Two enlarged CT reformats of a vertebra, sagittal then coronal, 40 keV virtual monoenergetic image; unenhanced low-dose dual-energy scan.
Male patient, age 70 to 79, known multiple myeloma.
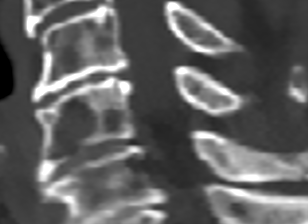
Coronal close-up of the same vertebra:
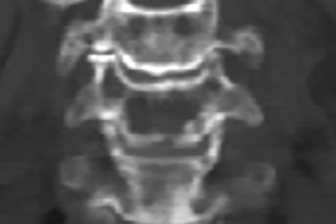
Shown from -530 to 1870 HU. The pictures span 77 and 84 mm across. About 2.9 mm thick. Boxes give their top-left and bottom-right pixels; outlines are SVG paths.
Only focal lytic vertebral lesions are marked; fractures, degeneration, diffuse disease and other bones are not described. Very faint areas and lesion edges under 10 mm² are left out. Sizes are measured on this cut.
Cervical spine.
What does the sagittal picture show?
| Finding | Size | Location |
|---|---|---|
| focal lytic lesion | 0.5 x 0.4 cm | in 2 parts (size of the first), x1=63 y1=45 x2=77 y2=64 and x1=96 y1=38 x2=112 y2=50 |
| focal lytic lesion | 1.6 x 0.9 cm | outline M73 99L84 103L92 112L93 131L78 142L76 152L54 159L51 155L55 150V126L63 113V106Z |
| focal lytic lesion | 0.5 x 0.4 cm | x1=106 y1=110 x2=120 y2=130 |
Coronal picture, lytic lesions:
| Finding | Size | Location |
|---|---|---|
| focal lytic lesion | 0.6 x 0.4 cm | outline M135 16L140 17L145 26L138 34L130 36L122 27Z |
| focal lytic lesion | 0.6 x 0.5 cm | outline M182 16L190 18L194 28L186 35L174 31L175 19Z |
| focal lytic lesion | 0.8 x 0.5 cm | outline M110 69L122 86L120 97H109L104 91V73Z |
| focal lytic lesion | 2.5 x 1.2 cm | outline M210 79L219 82V89L200 99L196 117L185 122L179 133L167 135L131 131L123 105L135 92L140 91L148 98L159 100L171 91H183L200 97L202 84Z |
| focal lytic lesion | 0.7 x 0.4 cm | x1=146 y1=177 x2=165 y2=202 |
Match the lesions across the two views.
Sagittal x1=51 y1=99 x2=93 y2=159 matches coronal x1=123 y1=79 x2=220 y2=135; AP 11 mm, transverse 24 mm, craniocaudal 15 mm.